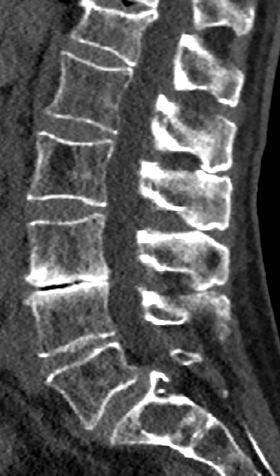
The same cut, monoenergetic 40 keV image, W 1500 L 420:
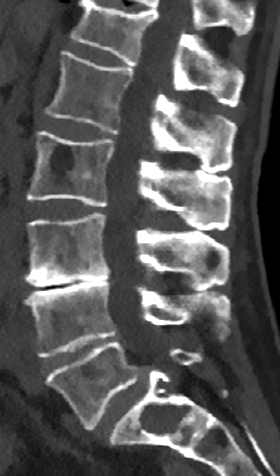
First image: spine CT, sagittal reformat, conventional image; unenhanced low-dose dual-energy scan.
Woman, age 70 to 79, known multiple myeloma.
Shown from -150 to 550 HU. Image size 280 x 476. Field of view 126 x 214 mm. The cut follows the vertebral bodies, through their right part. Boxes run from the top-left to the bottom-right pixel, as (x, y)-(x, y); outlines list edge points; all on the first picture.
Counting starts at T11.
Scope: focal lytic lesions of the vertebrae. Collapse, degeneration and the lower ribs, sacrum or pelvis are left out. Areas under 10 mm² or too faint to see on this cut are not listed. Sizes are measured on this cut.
Vertebrae in view: T11 to L5.
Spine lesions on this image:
| Label | Size on this cut | Position |
|---|---|---|
| lytic lesion | 19 x 12 mm, attenuation near -40 HU | outline (59, 144) (70, 147) (74, 157) (72, 169) (66, 172) (68, 182) (62, 185) (55, 184) (49, 165) (49, 159) (55, 147) |
| lytic lesion | 13 x 4 mm | (59, 227)-(75, 252) |
| lytic lesion | 9 x 5 mm | (207, 251)-(218, 269) |